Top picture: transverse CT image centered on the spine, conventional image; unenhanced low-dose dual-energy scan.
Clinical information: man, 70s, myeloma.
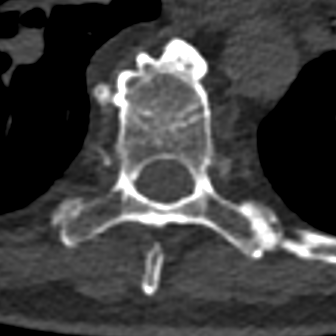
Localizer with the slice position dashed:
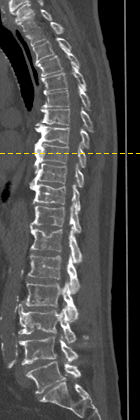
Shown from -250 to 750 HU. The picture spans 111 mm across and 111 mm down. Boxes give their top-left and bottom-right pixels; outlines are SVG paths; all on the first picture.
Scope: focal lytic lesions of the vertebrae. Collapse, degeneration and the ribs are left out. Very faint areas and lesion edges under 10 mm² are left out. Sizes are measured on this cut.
The slice cuts parts of T7 and T8.
T8 lies at x1=60 y1=41 x2=263 y2=256.
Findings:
Focal lytic lesion, 10 x 6 mm, at x1=130 y1=141 x2=156 y2=161.
In all, one focal lytic lesion on this image.